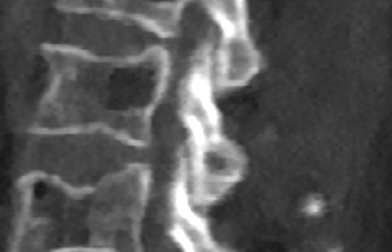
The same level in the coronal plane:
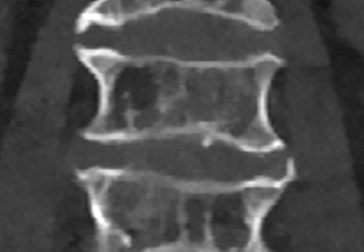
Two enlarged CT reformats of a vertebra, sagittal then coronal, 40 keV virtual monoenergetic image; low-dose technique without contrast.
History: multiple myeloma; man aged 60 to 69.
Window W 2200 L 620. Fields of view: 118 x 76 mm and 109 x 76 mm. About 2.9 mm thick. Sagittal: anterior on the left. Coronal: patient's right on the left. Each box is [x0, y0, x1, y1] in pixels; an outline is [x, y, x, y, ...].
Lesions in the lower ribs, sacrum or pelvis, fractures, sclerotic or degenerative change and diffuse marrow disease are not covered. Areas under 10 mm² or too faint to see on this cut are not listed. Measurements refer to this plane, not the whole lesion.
Region: lumbar spine.
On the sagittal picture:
Lytic lesion, partly visible, at [126, 0, 143, 11].
Lytic lesion, 23 mm, outline [91, 66, 101, 69, 103, 81, 116, 68, 142, 67, 152, 70, 150, 100, 142, 107, 129, 107, 123, 111, 108, 110, 94, 93, 78, 83].
Lytic lesion, 24 mm, seen as 2 separate areas, of which the first was measured, outline [38, 182, 59, 189, 70, 200, 68, 205, 88, 195, 107, 202, 110, 206, 108, 210, 94, 206, 88, 210, 85, 217, 88, 244, 44, 246, 51, 220, 34, 210, 34, 185] and [115, 232, 127, 249].
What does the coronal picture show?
Lytic lesion, partly visible, at [225, 0, 240, 10].
Lytic lesion, 22 mm, outline [127, 67, 146, 67, 155, 72, 153, 79, 159, 87, 159, 93, 146, 110, 140, 111, 131, 105, 131, 96, 126, 91, 123, 94, 127, 102, 123, 111, 126, 126, 109, 128, 108, 115, 114, 108, 111, 93, 115, 80].
Lytic lesion, 13 mm, seen as 3 separate areas, of which the first was measured, outline [243, 96, 253, 98, 257, 112, 245, 133, 233, 134, 232, 128, 240, 118, 233, 102, 239, 101], [210, 77, 229, 107] and [188, 84, 201, 97].
Lytic lesion, partly visible, seen as 3 separate areas, outline [238, 191, 245, 195, 247, 241, 244, 245, 231, 246, 226, 251, 217, 247, 209, 223, 212, 215, 208, 211, 203, 215, 205, 220, 201, 226, 201, 237, 190, 240, 186, 229, 189, 217, 186, 201, 192, 196, 214, 197], outline [119, 182, 123, 183, 122, 193, 132, 194, 134, 198, 129, 206, 123, 208, 123, 216, 129, 226, 142, 234, 145, 244, 139, 248, 134, 247, 134, 241, 118, 225, 114, 217, 115, 212, 123, 207, 115, 203, 109, 190, 116, 187] and outline [170, 210, 175, 214, 179, 235, 175, 240, 164, 240, 163, 223].
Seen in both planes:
The lesion at [78, 66, 153, 111] (sagittal) is the one at [108, 67, 159, 128] (coronal): 23 mm front to back, 15 mm side to side, 18 mm tall.